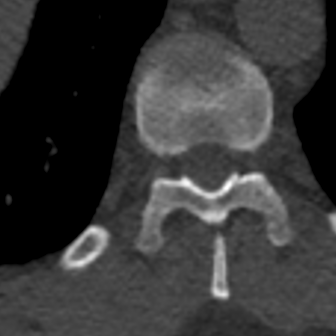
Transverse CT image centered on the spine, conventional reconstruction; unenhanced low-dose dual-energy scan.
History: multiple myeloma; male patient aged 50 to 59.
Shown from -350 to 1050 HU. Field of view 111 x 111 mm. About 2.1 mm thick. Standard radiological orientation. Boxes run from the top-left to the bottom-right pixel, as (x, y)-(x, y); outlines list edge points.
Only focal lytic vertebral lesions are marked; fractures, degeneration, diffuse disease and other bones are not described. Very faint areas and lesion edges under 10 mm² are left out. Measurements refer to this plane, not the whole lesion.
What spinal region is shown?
Thoracic spine.
Levels in the slice: T9 and T10.
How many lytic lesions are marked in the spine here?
No lytic lesion was outlined on this cut.